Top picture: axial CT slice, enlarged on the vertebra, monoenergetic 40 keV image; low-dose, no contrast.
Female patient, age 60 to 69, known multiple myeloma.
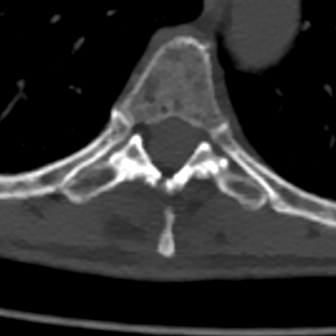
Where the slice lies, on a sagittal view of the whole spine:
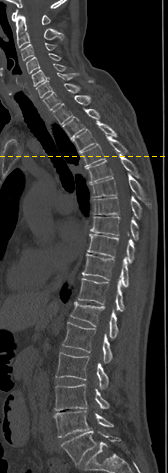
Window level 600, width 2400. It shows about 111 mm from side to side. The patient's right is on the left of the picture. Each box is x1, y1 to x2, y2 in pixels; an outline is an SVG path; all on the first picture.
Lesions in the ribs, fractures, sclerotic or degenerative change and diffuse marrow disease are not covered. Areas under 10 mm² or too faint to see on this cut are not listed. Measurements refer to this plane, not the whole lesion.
The slice cuts parts of T4 and T5.
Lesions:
[{"label": "focal osteolytic lesion", "size": "9 x 4 mm", "location": "x1=144 y1=75 x2=156 y2=103"},
{"label": "focal osteolytic lesion", "size": "5 x 3 mm", "location": "x1=167 y1=50 x2=181 y2=60"}]